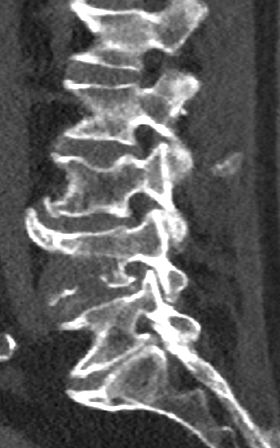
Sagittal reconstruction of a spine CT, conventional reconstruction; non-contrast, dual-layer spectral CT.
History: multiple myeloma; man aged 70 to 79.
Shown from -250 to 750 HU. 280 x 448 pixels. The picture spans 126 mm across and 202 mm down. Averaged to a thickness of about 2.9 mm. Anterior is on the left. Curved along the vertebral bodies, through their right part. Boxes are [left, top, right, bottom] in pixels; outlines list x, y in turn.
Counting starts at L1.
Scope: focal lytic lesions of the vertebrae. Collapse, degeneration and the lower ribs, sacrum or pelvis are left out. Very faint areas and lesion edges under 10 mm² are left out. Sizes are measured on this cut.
The image shows L1 to L5.
Vertebrae:
L1: [70, 0, 206, 93]
L2: [64, 70, 236, 173]
L3: [44, 142, 186, 245]
L4: [25, 208, 186, 304]
L5: [60, 269, 200, 377]
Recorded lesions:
22 by 12 mm osteolytic lesion, outline [97, 174, 101, 174, 105, 178, 112, 177, 114, 180, 121, 178, 126, 180, 127, 183, 123, 184, 122, 187, 113, 189, 113, 197, 109, 202, 104, 198, 95, 199, 93, 197, 85, 200, 83, 198, 83, 187, 90, 179, 97, 180]; attenuation near 60 HU. 15 by 10 mm osteolytic lesion, outline [94, 258, 115, 259, 115, 263, 111, 268, 111, 273, 113, 275, 112, 279, 106, 273, 95, 276, 83, 267, 86, 260, 92, 260]; attenuation near 70 HU.
Summary: two osteolytic lesions. The largest measures 22 by 12 mm.